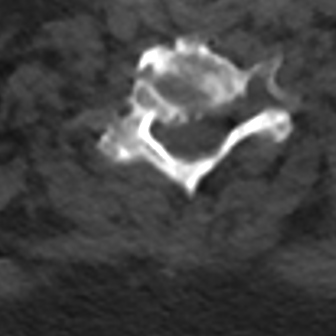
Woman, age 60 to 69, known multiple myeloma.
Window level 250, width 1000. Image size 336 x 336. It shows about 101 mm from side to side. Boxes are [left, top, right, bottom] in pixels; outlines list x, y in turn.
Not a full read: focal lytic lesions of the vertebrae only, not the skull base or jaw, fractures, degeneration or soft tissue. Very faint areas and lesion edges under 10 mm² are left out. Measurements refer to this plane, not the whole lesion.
Axial CT of the spine, zoomed in, conventional reconstruction; low-dose technique without contrast.
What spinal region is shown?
Region: cervical spine.
The slice cuts parts of C6 and C7.
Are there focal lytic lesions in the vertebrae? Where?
No focal lytic lesion is marked on this image.